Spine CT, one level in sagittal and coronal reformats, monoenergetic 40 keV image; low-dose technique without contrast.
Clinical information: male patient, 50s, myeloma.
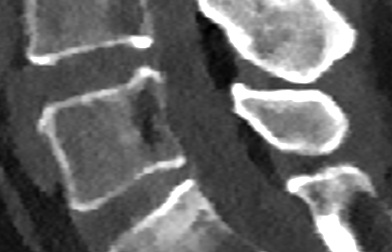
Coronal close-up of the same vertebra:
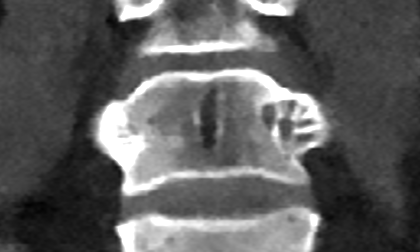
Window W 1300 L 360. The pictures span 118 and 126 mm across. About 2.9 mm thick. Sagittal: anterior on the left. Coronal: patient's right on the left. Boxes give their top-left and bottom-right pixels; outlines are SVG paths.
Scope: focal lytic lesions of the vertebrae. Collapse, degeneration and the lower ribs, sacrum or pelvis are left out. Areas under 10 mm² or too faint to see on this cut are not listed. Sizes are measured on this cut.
Lumbar spine.
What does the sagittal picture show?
- Focal osteolytic lesion, partly visible, at x1=108 y1=0 x2=143 y2=34.
- Focal osteolytic lesion, 1.7 x 0.8 cm, at x1=134 y1=88 x2=160 y2=145.
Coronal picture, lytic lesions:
- Focal osteolytic lesion, 1.9 x 0.6 cm, at x1=200 y1=86 x2=218 y2=147.
- Focal osteolytic lesion, 0.6 x 0.3 cm, seen as 2 separate areas, of which the first was measured, x1=281 y1=120 x2=290 y2=139 and x1=264 y1=106 x2=274 y2=124.
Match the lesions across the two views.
Sagittal x1=134 y1=88 x2=160 y2=145 matches coronal x1=200 y1=86 x2=218 y2=147; AP 8 mm, transverse 6 mm, craniocaudal 18 mm.